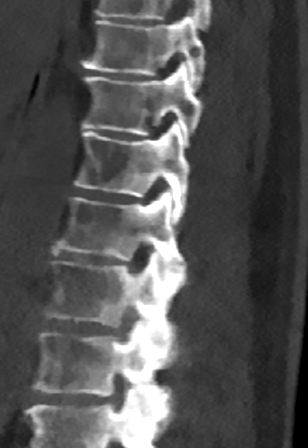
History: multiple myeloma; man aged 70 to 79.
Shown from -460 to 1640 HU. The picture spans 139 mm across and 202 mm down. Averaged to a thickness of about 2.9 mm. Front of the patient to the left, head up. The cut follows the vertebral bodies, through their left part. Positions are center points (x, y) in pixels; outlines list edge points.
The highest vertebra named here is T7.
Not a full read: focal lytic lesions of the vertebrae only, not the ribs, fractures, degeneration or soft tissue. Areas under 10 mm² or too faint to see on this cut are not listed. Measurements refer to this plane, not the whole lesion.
Sagittal CT reformat of the spine, 40 keV virtual monoenergetic image; unenhanced low-dose dual-energy scan.
The image shows T7 to L2.
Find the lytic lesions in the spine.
- Partly shown lytic lesion, at center (135, 6).
- 6 mm lytic lesion, at center (151, 105).
- 5 mm lytic lesion, at center (149, 121).
- 22 mm lytic lesion, at center (108, 162).
- 10 mm lytic lesion, at center (83, 214).
- 8 mm lytic lesion, at center (51, 344).
- 8 mm lytic lesion, at center (79, 346).